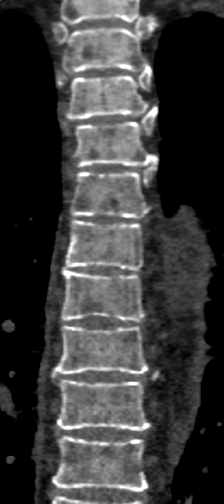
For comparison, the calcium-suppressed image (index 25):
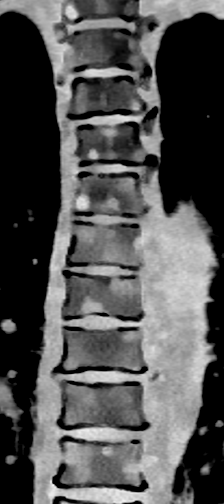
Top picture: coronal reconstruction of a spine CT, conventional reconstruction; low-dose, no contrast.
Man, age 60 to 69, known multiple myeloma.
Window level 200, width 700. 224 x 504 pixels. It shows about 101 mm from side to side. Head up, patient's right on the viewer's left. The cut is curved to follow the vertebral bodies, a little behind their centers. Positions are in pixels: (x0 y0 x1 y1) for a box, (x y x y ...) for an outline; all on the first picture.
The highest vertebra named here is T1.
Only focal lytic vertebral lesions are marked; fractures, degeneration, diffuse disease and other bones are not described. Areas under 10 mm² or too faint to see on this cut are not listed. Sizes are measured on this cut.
Levels shown: T1 to T11.
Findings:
7 x 5 mm lytic lesion, at (66 5 77 19). Lytic lesion, 7 x 6 mm, at (83 46 97 58). Lytic lesion, 7 x 5 mm, at (130 53 141 66). 5 x 4 mm lytic lesion, at (88 149 98 158). 8 x 5 mm lytic lesion, at (98 127 114 137). 6 x 5 mm lytic lesion, at (133 151 145 161). Lytic lesion, 8 x 6 mm, at (76 192 88 210). 6 x 4 mm lytic lesion, at (104 198 117 206). 6 x 3 mm lytic lesion, in 2 parts (size of the first), (79 234 91 241) and (78 228 91 233). Lytic lesion, 7 x 4 mm, at (134 237 143 251). Lytic lesion, 10 x 8 mm, at (81 297 101 314). Lytic lesion, 7 x 5 mm, at (124 331 136 341). Lytic lesion, 14 x 10 mm, at (65 442 88 465). Lytic lesion, 6 x 5 mm, at (102 444 113 456). Lytic lesion, 9 x 7 mm, at (122 462 141 478).
Total: 15 lytic lesions. The largest measures 14 x 10 mm.